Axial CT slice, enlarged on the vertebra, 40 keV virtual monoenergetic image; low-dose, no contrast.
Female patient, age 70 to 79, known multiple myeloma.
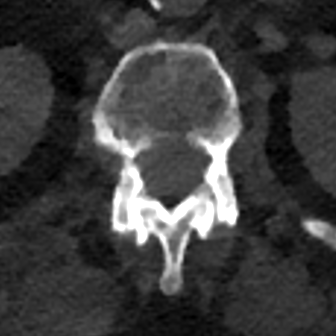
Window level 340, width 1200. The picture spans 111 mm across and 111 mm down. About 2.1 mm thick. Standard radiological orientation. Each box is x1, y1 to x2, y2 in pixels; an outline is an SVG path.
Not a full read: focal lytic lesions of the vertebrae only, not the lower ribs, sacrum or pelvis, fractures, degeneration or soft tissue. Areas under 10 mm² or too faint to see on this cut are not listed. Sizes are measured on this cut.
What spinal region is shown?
Region: thoracic and lumbar spine.
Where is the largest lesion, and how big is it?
10 x 5 mm focal osteolytic lesion, outline M147 55L164 56L160 63L149 66L146 71H137L135 63Z.